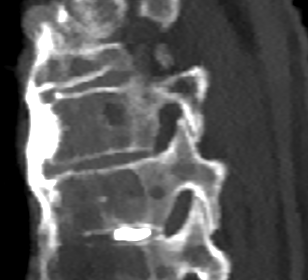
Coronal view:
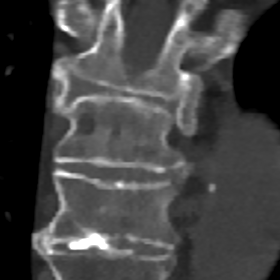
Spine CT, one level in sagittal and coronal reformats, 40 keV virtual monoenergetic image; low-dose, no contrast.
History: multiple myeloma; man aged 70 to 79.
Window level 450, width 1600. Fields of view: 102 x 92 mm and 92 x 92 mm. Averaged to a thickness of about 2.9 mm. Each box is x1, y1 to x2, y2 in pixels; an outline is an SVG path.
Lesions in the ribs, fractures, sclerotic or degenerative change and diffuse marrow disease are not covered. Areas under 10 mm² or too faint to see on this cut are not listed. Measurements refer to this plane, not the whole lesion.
Thoracic spine.
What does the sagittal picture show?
Lytic lesion, 8 mm, at x1=103 y1=104 x2=125 y2=125. 9 mm lytic lesion, at x1=73 y1=206 x2=99 y2=227. Lytic lesion, 5 mm, at x1=149 y1=186 x2=164 y2=199. Lytic lesion, partly visible, outline M65 246L96 247L117 264H125L134 256L142 255L149 275L146 279L127 272H116L111 279L51 277L50 270L56 266L59 248Z.
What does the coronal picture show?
Lytic lesion, 8 mm, at x1=76 y1=113 x2=96 y2=134.
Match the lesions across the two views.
Sagittal x1=103 y1=104 x2=125 y2=125 matches coronal x1=76 y1=113 x2=96 y2=134.